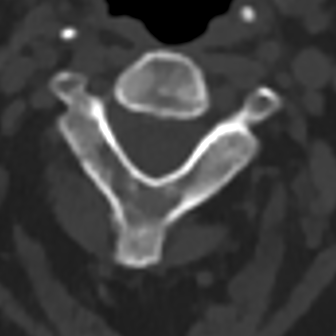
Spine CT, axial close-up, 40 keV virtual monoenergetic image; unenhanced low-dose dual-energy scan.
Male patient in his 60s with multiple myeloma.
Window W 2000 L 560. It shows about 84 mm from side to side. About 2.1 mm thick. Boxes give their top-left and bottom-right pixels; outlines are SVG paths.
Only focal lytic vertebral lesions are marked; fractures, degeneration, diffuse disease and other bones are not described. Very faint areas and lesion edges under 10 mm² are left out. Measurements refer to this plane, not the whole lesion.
This is C2.
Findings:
| Finding | Size | Location |
|---|---|---|
| lytic lesion | 10 by 6 mm | x1=136 y1=190 x2=176 y2=216 |